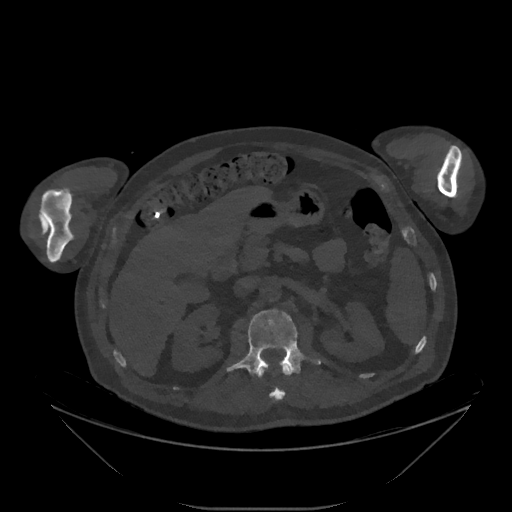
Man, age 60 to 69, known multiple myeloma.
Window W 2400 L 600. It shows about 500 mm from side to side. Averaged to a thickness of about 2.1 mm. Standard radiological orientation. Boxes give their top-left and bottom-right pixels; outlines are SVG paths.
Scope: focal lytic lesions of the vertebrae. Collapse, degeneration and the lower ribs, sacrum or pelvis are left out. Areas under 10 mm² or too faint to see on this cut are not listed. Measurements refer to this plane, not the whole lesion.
CT, axial slice, full field of view, monoenergetic 40 keV image; low-dose technique without contrast.
Region: lumbar spine.
Levels in the slice: L1 and L2.
The vertebra's cross-section is at x1=227 y1=310 x2=320 y2=373.
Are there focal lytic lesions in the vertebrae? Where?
Lytic lesion, 15 x 11 mm, at x1=250 y1=332 x2=261 y2=346.